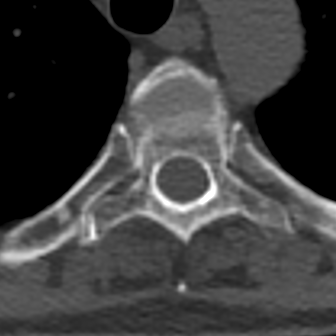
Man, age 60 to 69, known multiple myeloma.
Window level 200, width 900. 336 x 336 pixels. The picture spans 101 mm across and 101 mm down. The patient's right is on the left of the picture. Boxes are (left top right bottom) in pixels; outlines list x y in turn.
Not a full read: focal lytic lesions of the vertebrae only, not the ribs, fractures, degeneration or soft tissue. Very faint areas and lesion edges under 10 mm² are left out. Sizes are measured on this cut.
Axial CT slice, enlarged on the vertebra, virtual monoenergetic reconstruction at 80 keV; non-contrast, dual-layer spectral CT.
Thoracic spine.
The vertebra's cross-section is at (86 109 287 239).
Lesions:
No focal lytic lesion is marked on this image.